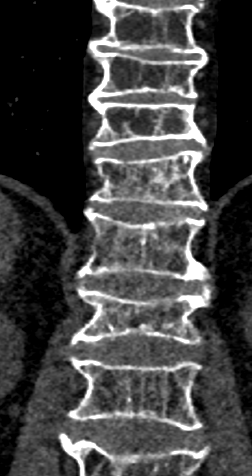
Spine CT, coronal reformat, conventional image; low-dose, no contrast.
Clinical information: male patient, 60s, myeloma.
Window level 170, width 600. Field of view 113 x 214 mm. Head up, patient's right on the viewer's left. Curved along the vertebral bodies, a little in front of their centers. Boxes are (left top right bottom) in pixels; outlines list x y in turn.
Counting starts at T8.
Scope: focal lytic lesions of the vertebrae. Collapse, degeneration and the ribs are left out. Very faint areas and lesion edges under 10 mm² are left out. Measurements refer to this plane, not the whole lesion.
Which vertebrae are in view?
Vertebrae in view: T8 to L3.
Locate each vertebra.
T8: (90 0 203 54)
T9: (89 49 205 98)
T10: (89 100 204 146)
T11: (91 151 207 209)
T12: (78 211 208 279)
L1: (72 289 208 343)
L2: (69 359 201 429)
L3: (59 435 205 475)
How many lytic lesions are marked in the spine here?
Eleven focal lytic lesions.
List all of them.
- Focal lytic lesion, 24 x 14 mm, seen as 2 separate areas, of which the first was measured, (115 12 164 42) and (165 12 186 46); attenuation near -10 HU.
- Focal lytic lesion, 26 x 14 mm, seen as 2 separate areas, of which the first was measured, outline (116 57 136 61 142 65 162 65 165 67 164 80 158 88 134 85 131 88 119 89 111 82 111 64) and (170 65 188 90); attenuation near 0 HU.
- Focal lytic lesion, 24 x 12 mm, seen as 2 separate areas, of which the first was measured, (107 108 160 135) and (163 109 184 133); attenuation near -10 HU.
- Focal lytic lesion, 12 x 7 mm, seen as 4 separate areas, of which the first was measured, (102 162 125 184), (169 178 190 192), (140 169 149 184) and (178 159 188 173); attenuation near 10 HU.
- Focal lytic lesion, 16 x 7 mm, outline (112 226 116 227 116 233 112 235 112 248 105 257 100 258 96 252 96 245 99 240 108 235 107 229); attenuation near 40 HU.
- Focal lytic lesion, 10 x 8 mm, at (170 224 189 243); attenuation near 10 HU.
- Focal lytic lesion, 8 x 4 mm, at (128 317 143 327).
- Focal lytic lesion, 17 x 9 mm, outline (175 302 184 305 182 313 176 319 172 319 169 316 164 317 160 323 160 329 157 330 156 322 159 317 157 308 168 311); attenuation near 20 HU.
- Focal lytic lesion, 8 x 6 mm, seen as 2 separate areas, of which the first was measured, (102 372 114 389) and (99 397 110 409).
- Focal lytic lesion, 18 x 7 mm, outline (170 373 172 373 173 380 177 384 176 388 181 390 182 393 175 409 168 413 167 402 169 395 173 390 167 382); attenuation near -40 HU.
- Focal lytic lesion, partly visible, seen as 3 separate areas, (85 450 111 475), (160 455 180 475) and (123 463 145 475); attenuation near -50 HU.